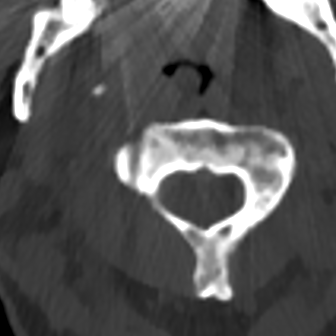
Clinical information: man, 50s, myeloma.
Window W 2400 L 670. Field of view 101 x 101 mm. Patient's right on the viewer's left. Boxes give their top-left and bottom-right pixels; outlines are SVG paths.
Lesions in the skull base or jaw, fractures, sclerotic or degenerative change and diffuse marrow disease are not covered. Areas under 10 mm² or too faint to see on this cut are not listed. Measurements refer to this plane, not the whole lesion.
Axial CT of the spine, zoomed in, 40 keV virtual monoenergetic image; non-contrast, dual-layer spectral CT.
The slice cuts parts of C1 and C2.
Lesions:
| Label | Size on this cut | Position |
|---|---|---|
| focal osteolytic lesion | 15 by 4 mm | seen as 2 separate areas, of which the first was measured, outline M213 130L229 138H233L239 132H257L259 136L218 144L209 135Z and x1=171 y1=132 x2=197 y2=143 |